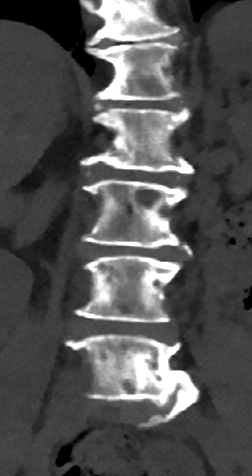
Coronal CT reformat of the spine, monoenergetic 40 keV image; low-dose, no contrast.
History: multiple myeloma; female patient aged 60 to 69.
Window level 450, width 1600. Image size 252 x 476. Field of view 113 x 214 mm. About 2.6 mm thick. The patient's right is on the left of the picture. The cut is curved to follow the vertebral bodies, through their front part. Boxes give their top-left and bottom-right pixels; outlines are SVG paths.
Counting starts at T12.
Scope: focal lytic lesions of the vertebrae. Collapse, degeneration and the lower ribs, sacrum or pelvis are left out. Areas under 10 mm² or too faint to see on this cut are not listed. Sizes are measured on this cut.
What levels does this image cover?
The image shows T12 to L5.
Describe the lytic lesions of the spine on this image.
1.1 x 0.7 cm focal lytic lesion, at x1=135 y1=190 x2=159 y2=205.